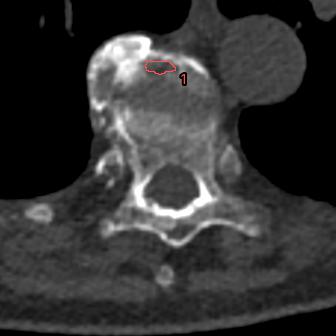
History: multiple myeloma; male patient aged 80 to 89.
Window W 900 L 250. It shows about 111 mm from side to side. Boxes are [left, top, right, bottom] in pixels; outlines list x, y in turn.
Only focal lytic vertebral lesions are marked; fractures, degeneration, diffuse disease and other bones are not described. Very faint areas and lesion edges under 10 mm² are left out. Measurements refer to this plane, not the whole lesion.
Axial CT of the spine, zoomed in, standard (polyenergetic) image; non-contrast, dual-layer spectral CT.
Thoracic spine.
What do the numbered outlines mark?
1. 1.0 x 0.4 cm lytic lesion, at [146, 62, 174, 73].